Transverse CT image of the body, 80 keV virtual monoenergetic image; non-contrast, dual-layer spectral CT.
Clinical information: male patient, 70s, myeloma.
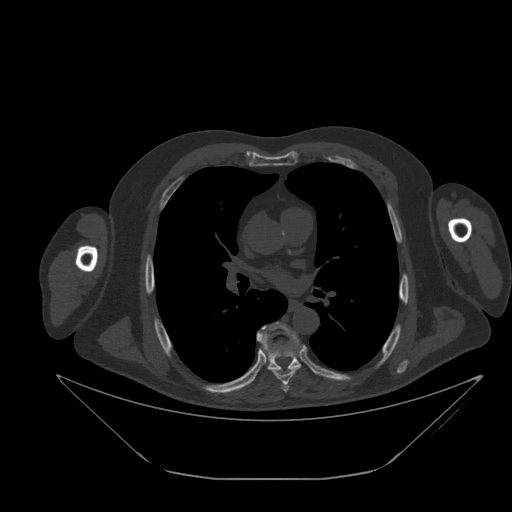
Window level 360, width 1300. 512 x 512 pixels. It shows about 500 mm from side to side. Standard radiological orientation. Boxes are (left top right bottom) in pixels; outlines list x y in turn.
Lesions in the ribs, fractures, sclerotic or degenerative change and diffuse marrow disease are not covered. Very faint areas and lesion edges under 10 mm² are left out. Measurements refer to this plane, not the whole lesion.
Region: thoracic spine.
The slice cuts parts of T6, T7 and T8.
Findings:
No lytic lesion was outlined on this cut.